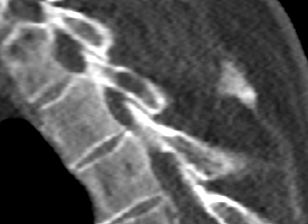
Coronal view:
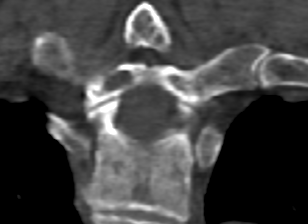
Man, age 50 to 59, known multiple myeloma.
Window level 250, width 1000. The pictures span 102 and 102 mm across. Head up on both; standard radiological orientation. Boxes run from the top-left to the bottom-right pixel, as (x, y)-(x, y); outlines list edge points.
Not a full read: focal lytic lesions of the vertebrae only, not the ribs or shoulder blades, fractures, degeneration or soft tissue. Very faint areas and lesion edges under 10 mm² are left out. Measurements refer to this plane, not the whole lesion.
Spine CT, one level in sagittal and coronal reformats, conventional reconstruction; non-contrast, dual-layer spectral CT.
The pictures show the thoracic spine.
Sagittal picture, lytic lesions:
- Focal lytic lesion, 1.0 x 0.4 cm, at (118, 73)-(144, 93).
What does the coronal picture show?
- Focal lytic lesion, 0.9 x 0.5 cm, at (104, 70)-(130, 89).
- Focal lytic lesion, 0.6 x 0.5 cm, at (132, 183)-(150, 200).
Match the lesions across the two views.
Sagittal (118, 73)-(144, 93) matches coronal (104, 70)-(130, 89).